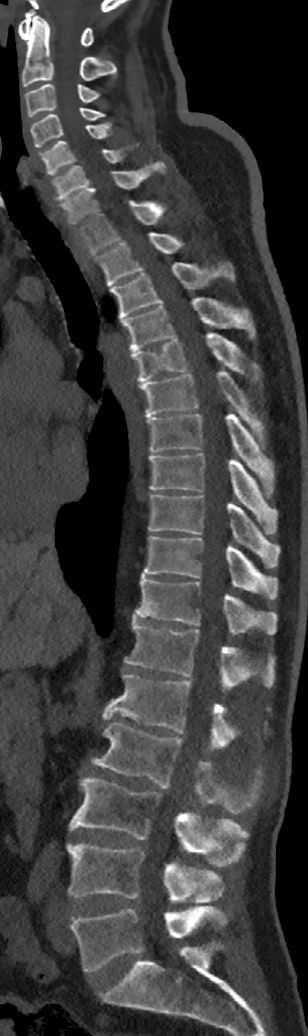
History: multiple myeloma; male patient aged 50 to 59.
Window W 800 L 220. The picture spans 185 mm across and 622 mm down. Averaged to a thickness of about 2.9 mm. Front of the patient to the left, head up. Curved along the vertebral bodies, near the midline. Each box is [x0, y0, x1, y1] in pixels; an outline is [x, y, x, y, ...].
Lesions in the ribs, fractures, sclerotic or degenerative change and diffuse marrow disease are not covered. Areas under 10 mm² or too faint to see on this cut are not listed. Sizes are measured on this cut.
Spine CT, sagittal reformat, virtual monoenergetic reconstruction at 80 keV; non-contrast, dual-layer spectral CT.
The image shows C1 to L5.
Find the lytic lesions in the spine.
[{"label": "focal lytic lesion", "size": "12 x 4 mm", "location": "seen as 2 separate areas, of which the first was measured, [85, 228, 96, 244] and [98, 217, 107, 225]"},
{"label": "focal lytic lesion", "size": "10 x 4 mm", "location": "[143, 358, 151, 374]"},
{"label": "focal lytic lesion", "size": "9 x 6 mm", "location": "[169, 345, 179, 359]"},
{"label": "focal lytic lesion", "size": "11 x 5 mm", "location": "[184, 419, 197, 435]"},
{"label": "focal lytic lesion", "size": "11 x 6 mm", "location": "[232, 515, 244, 530]"},
{"label": "focal lytic lesion", "size": "11 x 8 mm", "location": "[117, 870, 130, 888]"}]